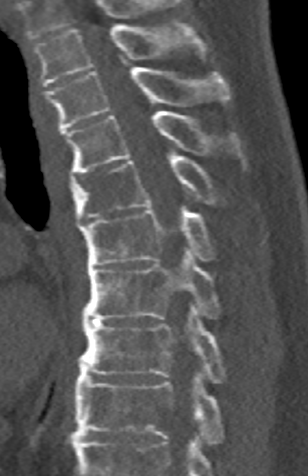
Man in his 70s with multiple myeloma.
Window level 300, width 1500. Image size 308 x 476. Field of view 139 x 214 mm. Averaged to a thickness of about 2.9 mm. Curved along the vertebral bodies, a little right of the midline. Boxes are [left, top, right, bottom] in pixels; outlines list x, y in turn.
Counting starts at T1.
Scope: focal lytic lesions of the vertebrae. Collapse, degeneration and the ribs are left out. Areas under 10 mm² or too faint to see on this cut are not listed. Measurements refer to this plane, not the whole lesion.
Spine CT, sagittal reformat, standard (polyenergetic) image; low-dose technique without contrast.
Vertebrae in view: T1 to T10.
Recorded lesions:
Partly visible focal osteolytic lesion, at [32, 0, 44, 13]. 8 mm focal osteolytic lesion, at [65, 100, 77, 114]. Focal osteolytic lesion, 12 mm, at [106, 126, 118, 151]. 27 mm focal osteolytic lesion, outline [126, 171, 131, 171, 133, 174, 135, 185, 128, 205, 113, 203, 105, 209, 86, 211, 86, 205, 91, 200, 91, 192, 84, 188, 82, 181, 92, 172, 106, 172, 110, 175]; mean about 50 HU. Focal osteolytic lesion, 14 mm, at [96, 224, 122, 249]; mean about 60 HU. Focal osteolytic lesion, 6 mm, at [134, 240, 144, 251]. 10 mm focal osteolytic lesion, at [143, 273, 163, 290]; mean about 30 HU. Focal osteolytic lesion, 9 mm, seen as 2 separate areas, of which the first was measured, [138, 331, 154, 350] and [158, 330, 166, 338]; mean about 50 HU. Focal osteolytic lesion, 17 mm, at [91, 388, 111, 422]; mean about 60 HU. 6 mm focal osteolytic lesion, at [130, 410, 141, 422]. 12 mm focal osteolytic lesion, at [156, 406, 170, 430]; mean about 20 HU. Focal osteolytic lesion, 6 mm, at [88, 448, 97, 459]. 7 mm focal osteolytic lesion, at [138, 456, 150, 465].
In all, 13 focal osteolytic lesions on this image.